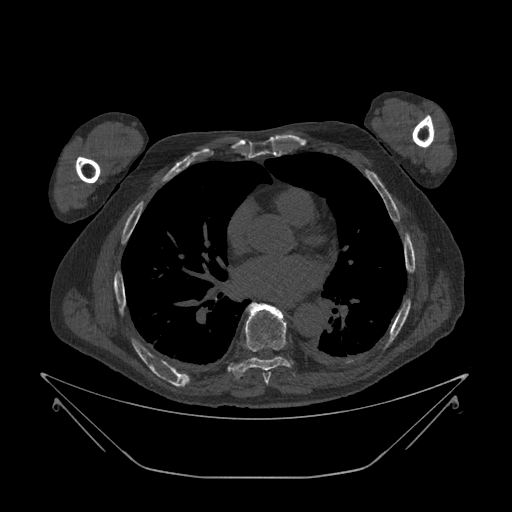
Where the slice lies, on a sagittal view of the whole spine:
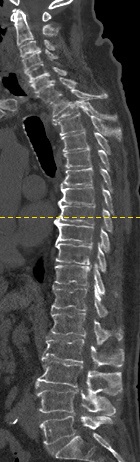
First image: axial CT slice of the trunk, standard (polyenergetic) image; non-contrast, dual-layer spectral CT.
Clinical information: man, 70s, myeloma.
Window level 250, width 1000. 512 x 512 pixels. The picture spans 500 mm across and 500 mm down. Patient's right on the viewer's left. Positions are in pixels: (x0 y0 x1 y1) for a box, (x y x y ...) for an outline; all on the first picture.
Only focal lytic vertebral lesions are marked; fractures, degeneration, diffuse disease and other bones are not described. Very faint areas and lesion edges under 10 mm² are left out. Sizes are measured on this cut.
Levels in the slice: T7 and T8.
The vertebra's cross-section is at (231 303 289 376).
Spine lesions on this image:
12 x 10 mm focal osteolytic lesion, seen as 2 separate areas, of which the first was measured, (270 329 280 340) and (263 314 276 322).
Summary: one focal osteolytic lesion.